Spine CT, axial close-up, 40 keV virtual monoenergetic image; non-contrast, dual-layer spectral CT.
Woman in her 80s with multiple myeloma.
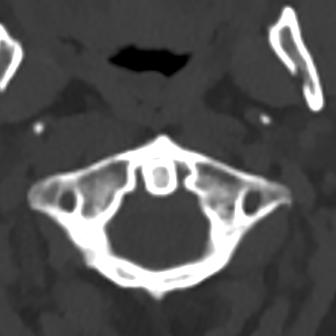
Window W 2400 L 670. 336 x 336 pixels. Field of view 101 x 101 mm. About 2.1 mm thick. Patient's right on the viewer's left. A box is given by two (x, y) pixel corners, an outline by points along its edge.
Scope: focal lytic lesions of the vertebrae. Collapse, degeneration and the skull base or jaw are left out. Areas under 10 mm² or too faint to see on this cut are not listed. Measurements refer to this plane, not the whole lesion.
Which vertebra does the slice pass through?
Levels in the slice: C1 and C2.
C1 lies at (28, 135)-(290, 297).
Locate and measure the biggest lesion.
No lytic lesion is recorded on this cut.